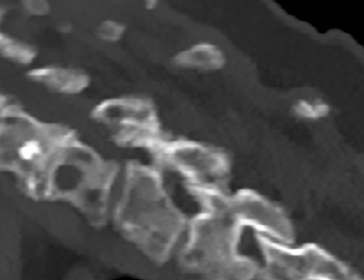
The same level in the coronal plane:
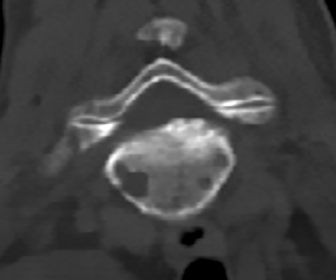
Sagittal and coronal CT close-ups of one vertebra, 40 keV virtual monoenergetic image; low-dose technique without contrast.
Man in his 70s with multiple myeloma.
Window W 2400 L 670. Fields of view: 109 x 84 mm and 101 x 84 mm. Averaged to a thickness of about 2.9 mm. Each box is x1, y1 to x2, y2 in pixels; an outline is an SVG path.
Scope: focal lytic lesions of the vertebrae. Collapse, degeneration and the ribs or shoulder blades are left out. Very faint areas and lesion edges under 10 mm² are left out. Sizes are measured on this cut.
The pictures show the cervical and thoracic spine.
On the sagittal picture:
- 0.8 x 0.8 cm lytic lesion, at x1=55 y1=165 x2=80 y2=190.
- 0.5 x 0.4 cm lytic lesion, at x1=87 y1=189 x2=99 y2=204.
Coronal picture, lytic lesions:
1.3 x 0.8 cm lytic lesion, at x1=116 y1=162 x2=147 y2=197.
0.5 x 0.4 cm lytic lesion, at x1=208 y1=154 x2=225 y2=167.
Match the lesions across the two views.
The lesion at x1=55 y1=165 x2=80 y2=190 (sagittal) is the one at x1=116 y1=162 x2=147 y2=197 (coronal).